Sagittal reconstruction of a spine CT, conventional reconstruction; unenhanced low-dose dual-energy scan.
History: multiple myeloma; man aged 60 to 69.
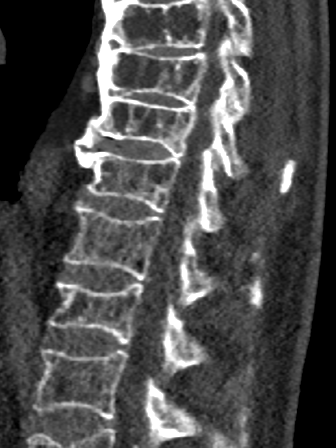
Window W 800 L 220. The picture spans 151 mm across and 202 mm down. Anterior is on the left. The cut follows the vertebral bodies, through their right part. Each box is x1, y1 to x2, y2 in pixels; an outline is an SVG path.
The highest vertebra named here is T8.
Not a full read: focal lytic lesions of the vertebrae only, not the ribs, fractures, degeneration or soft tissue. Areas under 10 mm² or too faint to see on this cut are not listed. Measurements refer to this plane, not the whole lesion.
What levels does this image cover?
Vertebrae in view: T8 to L3.
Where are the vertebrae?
T8: x1=100 y1=0 x2=253 y2=53; T9: x1=98 y1=38 x2=249 y2=118; T10: x1=79 y1=90 x2=292 y2=192; T11: x1=75 y1=144 x2=222 y2=230; T12: x1=65 y1=205 x2=262 y2=305; L1: x1=48 y1=282 x2=203 y2=372; L2: x1=33 y1=349 x2=231 y2=447; L3: x1=26 y1=429 x2=114 y2=447
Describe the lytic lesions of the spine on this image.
Osteolytic lesion, 34 x 16 mm, outline M185 4H192L197 11L199 26L194 39L185 34L181 39H177L166 28L160 31L157 39H131L124 30V18L134 13L133 8H144L146 13L153 8H159L166 17L171 7L179 8Z.
Osteolytic lesion, 27 x 15 mm, seen as 2 separate areas, of which the first was measured, outline M122 54L136 55L143 60H157L161 64L169 63L173 66V71L170 73L165 68L158 82L152 87L132 88L119 85L116 83L115 69L120 63Z and outline M190 62L197 65V70L193 74L190 84L184 89L174 90L172 85H177L182 81L185 66Z.
Osteolytic lesion, 14 x 10 mm, seen as 3 separate areas, of which the first was measured, outline M137 107L143 108L144 111L142 114L144 117H147L153 110L155 112L153 131L147 135H140L138 131L143 120L133 118V110Z, outline M118 103L127 105V124L123 129L125 133L119 132L115 127L113 109Z and x1=165 y1=115 x2=173 y2=124.
Osteolytic lesion, 14 x 8 mm, seen as 3 separate areas, of which the first was measured, outline M106 161H113L118 169L116 173V183L111 191L107 190L105 186L98 185L102 182L104 175L102 165Z, outline M152 165H161L163 168L170 166L167 177L162 179L159 183H154L148 178V171Z and x1=128 y1=165 x2=142 y2=189.
Osteolytic lesion, 5 x 3 mm, at x1=135 y1=261 x2=142 y2=270.
Osteolytic lesion, 8 x 6 mm, at x1=138 y1=224 x2=154 y2=238.
Osteolytic lesion, 17 x 8 mm, outline M77 293H82L86 296V307L75 317L68 316L64 321H58L57 317L66 312L74 303Z.
Osteolytic lesion, 12 x 6 mm, at x1=115 y1=295 x2=134 y2=316.
Osteolytic lesion, 13 x 6 mm, at x1=54 y1=372 x2=66 y2=401.
Osteolytic lesion, 11 x 6 mm, at x1=89 y1=365 x2=101 y2=388.
Osteolytic lesion, partly visible, at x1=100 y1=440 x2=108 y2=447.